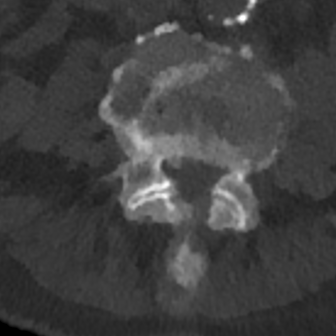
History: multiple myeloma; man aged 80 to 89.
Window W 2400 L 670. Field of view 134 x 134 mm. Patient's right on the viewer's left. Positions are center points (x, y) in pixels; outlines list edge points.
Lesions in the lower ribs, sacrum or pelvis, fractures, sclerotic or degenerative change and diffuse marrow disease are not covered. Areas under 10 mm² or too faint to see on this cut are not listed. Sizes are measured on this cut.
Axial CT slice, enlarged on the vertebra, virtual monoenergetic reconstruction at 40 keV; low-dose, no contrast.
Region: lumbar spine.
Lesions:
No focal lytic lesion is marked on this image.